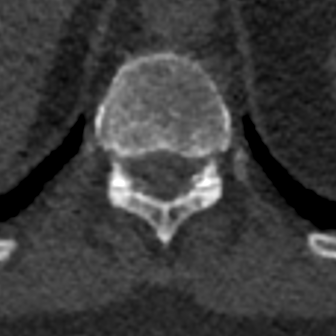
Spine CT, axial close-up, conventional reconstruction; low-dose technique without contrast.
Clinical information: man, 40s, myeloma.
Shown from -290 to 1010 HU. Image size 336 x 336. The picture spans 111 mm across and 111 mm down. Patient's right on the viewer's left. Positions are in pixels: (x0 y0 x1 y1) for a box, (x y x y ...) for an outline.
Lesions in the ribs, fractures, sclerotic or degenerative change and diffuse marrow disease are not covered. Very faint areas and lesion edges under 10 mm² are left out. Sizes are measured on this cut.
Region: thoracic spine.
The slice cuts parts of T11 and T12.
The vertebra's cross-section is at (95 51 230 190).
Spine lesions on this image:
No focal lytic lesion is marked on this image.